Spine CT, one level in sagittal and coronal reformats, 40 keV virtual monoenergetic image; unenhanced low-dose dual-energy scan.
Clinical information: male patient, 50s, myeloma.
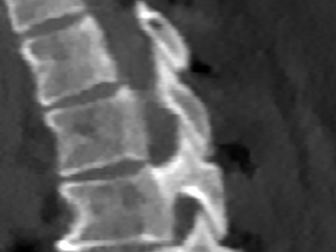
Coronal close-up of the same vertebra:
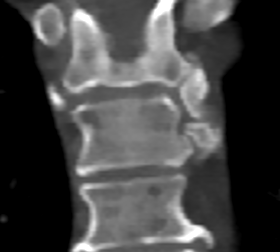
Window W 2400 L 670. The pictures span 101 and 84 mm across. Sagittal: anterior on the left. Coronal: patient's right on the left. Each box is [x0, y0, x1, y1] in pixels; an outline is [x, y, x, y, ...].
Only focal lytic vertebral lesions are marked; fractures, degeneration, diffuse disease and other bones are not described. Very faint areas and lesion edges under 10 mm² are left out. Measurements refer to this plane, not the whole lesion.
The pictures show the thoracic spine.
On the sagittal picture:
Osteolytic lesion, 7 mm, at [74, 121, 96, 137]. 7 mm osteolytic lesion, outline [124, 186, 132, 186, 138, 192, 133, 207, 123, 206, 120, 189].
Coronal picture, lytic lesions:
Osteolytic lesion, 7 mm, at [80, 111, 99, 127]. 5 mm osteolytic lesion, at [149, 219, 163, 231].
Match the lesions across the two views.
The lesion at [74, 121, 96, 137] (sagittal) is the one at [80, 111, 99, 127] (coronal): 7 mm front to back, 6 mm side to side, 5 mm tall.